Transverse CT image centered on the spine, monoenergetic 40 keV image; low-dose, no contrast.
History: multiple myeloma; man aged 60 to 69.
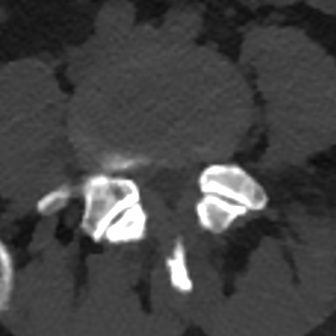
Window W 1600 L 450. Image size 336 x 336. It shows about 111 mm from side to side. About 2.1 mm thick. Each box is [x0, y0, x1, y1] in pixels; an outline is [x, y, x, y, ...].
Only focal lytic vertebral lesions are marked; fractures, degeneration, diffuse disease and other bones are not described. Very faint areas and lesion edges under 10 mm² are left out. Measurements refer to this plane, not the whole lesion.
Lumbar spine.
Findings:
No lytic lesion is recorded on this cut.